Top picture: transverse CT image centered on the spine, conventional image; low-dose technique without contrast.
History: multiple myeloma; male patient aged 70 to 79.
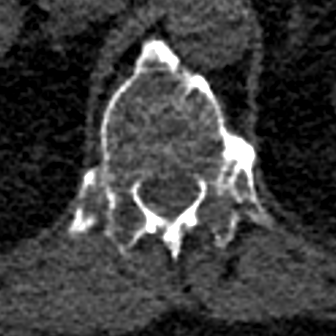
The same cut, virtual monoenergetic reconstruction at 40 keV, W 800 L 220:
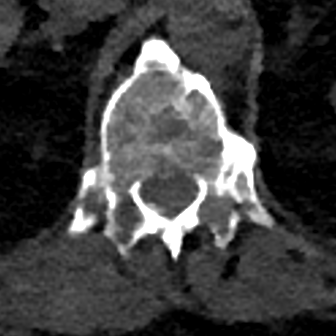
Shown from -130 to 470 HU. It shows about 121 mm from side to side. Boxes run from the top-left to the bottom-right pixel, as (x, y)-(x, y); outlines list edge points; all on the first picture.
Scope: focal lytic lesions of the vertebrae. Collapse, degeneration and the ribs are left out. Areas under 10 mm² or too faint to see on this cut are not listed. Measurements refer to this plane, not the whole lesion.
Region: thoracic spine.
The vertebra's cross-section is at (101, 41)-(248, 256).
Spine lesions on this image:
- 8 by 6 mm focal lytic lesion, at (120, 199)-(135, 221).
- 14 by 8 mm focal lytic lesion, in 2 parts (size of the first), outline (160, 119) (182, 119) (187, 128) (178, 137) (165, 142) (162, 140) (151, 142) (150, 134) (155, 131) (156, 122) and outline (202, 136) (208, 136) (222, 144) (219, 156) (202, 156) (198, 153) (202, 148).
- 11 by 7 mm focal lytic lesion, outline (193, 89) (198, 90) (206, 99) (206, 104) (197, 118) (191, 117) (193, 106) (185, 97).